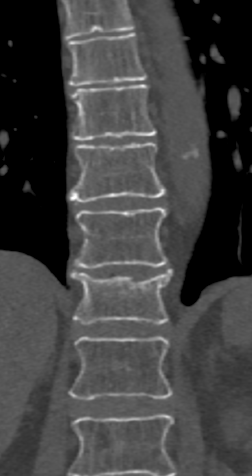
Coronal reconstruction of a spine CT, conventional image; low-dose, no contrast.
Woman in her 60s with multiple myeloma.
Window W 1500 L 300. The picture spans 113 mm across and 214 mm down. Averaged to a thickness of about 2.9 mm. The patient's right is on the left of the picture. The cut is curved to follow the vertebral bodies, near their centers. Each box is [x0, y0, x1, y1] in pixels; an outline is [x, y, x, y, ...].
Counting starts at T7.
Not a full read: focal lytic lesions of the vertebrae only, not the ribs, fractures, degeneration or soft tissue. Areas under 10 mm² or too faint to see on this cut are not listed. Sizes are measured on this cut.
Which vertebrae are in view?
The image shows T7 to L2.
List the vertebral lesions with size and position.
Partly shown focal osteolytic lesion, at [82, 0, 93, 11].
0.6 x 0.4 cm focal osteolytic lesion, at [100, 113, 111, 123].
0.4 x 0.3 cm focal osteolytic lesion, at [103, 161, 111, 168].
1.1 x 0.7 cm focal osteolytic lesion, at [95, 366, 118, 381].
1.3 x 0.9 cm focal osteolytic lesion, at [130, 356, 156, 376].
1.2 x 0.6 cm focal osteolytic lesion, at [95, 425, 108, 449].